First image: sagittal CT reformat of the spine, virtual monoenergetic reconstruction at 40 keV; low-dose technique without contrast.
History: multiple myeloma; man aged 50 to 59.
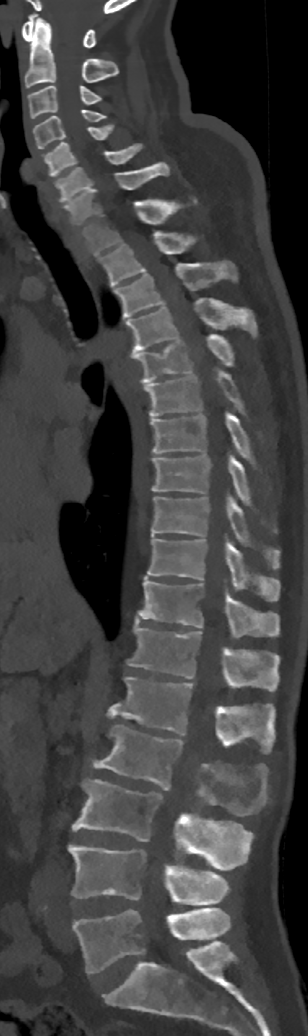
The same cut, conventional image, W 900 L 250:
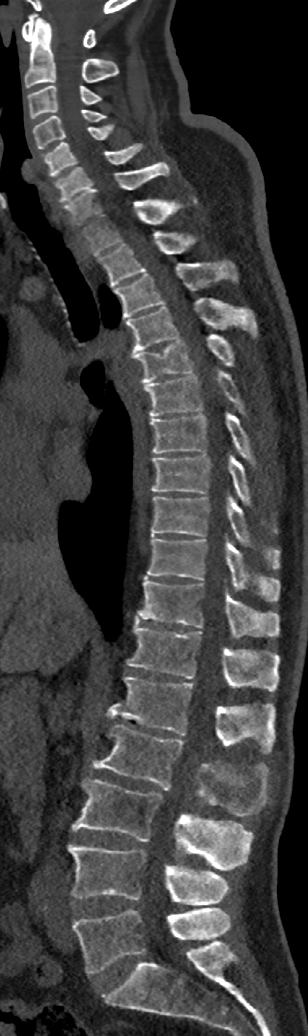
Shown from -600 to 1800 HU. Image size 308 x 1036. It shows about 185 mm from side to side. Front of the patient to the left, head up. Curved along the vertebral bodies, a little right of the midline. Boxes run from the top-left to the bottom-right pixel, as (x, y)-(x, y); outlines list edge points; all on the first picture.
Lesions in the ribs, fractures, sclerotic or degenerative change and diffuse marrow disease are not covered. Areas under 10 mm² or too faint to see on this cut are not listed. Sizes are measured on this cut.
Vertebrae in view: C1 to L5.
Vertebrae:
C1: (22, 14)-(96, 47); C2: (25, 18)-(118, 87); C3: (28, 85)-(100, 117); C4: (33, 110)-(106, 147); C5: (43, 125)-(113, 176); C6: (54, 143)-(141, 201); C7: (64, 162)-(169, 224); T1: (84, 199)-(195, 255); T2: (98, 231)-(194, 286); T3: (115, 260)-(237, 317); T4: (126, 298)-(257, 352); T5: (134, 335)-(234, 382); T6: (144, 371)-(244, 416); T7: (150, 414)-(252, 459); T8: (152, 455)-(250, 504); T9: (151, 494)-(280, 568); T10: (147, 539)-(280, 600); T11: (137, 578)-(278, 637); T12: (126, 617)-(279, 690); L1: (108, 678)-(275, 751); L2: (93, 725)-(267, 815); L3: (72, 780)-(252, 869); L4: (67, 845)-(228, 904); L5: (72, 908)-(229, 973)
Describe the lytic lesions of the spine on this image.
Osteolytic lesion, 5 by 3 mm, at (40, 134)-(45, 141). 9 by 3 mm osteolytic lesion, at (53, 121)-(58, 135). 9 by 7 mm osteolytic lesion, at (186, 422)-(198, 435). Osteolytic lesion, 18 by 8 mm, at (245, 779)-(260, 806).
Summary: four osteolytic lesions. The largest measures 18 by 8 mm.